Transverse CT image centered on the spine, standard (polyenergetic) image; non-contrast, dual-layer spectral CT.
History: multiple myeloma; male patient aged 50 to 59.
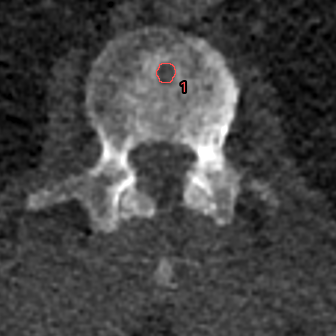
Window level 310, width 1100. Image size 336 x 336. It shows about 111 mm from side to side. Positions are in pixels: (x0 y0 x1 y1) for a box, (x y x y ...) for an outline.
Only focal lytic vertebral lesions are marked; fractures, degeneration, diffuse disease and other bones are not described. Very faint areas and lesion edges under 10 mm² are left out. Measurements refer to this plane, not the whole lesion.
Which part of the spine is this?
Lumbar spine.
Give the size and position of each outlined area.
1. Lytic lesion, 6 mm, at (157 64 174 81).